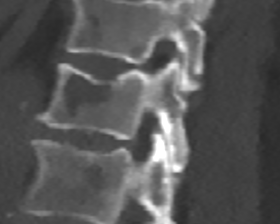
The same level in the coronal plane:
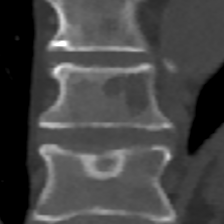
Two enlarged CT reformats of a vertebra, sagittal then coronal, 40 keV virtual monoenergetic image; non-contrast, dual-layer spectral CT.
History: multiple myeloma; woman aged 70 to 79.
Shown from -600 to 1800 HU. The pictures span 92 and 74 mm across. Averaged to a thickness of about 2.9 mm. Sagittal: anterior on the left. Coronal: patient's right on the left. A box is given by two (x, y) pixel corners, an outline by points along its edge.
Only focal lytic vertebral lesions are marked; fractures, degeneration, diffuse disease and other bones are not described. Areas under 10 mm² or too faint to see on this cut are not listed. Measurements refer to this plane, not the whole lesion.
Region: thoracic spine.
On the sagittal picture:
| Finding | Size | Location |
|---|---|---|
| focal osteolytic lesion | 5 mm | (88, 14)-(98, 27) |
| focal osteolytic lesion | 17 mm | outline (72, 75) (79, 76) (92, 85) (110, 85) (110, 92) (106, 99) (92, 102) (79, 101) (73, 117) (70, 116) (67, 92) (64, 88) |
| focal osteolytic lesion | 8 mm | (85, 164)-(101, 188) |
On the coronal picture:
| Finding | Size | Location |
|---|---|---|
| focal osteolytic lesion | 5 mm | (104, 19)-(115, 31) |
| focal osteolytic lesion | 16 mm | outline (143, 72) (147, 75) (145, 91) (148, 104) (144, 110) (133, 116) (126, 103) (128, 96) (124, 90) (117, 94) (107, 95) (102, 87) (114, 77) (126, 77) |
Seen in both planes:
Sagittal (64, 75)-(110, 117) matches coronal (102, 72)-(148, 116); AP 15 mm, transverse 15 mm, craniocaudal 15 mm.